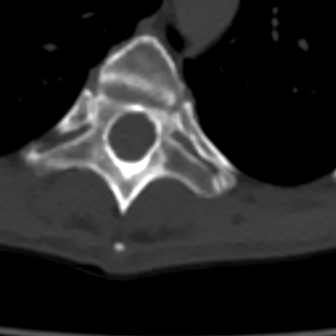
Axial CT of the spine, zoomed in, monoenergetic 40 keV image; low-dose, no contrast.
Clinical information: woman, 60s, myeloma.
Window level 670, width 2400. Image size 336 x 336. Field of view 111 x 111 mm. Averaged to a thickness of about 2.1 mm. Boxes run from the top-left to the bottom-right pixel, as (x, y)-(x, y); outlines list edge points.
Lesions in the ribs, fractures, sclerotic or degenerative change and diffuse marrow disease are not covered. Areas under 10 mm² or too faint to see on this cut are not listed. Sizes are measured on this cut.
Region: thoracic spine.
The slice cuts parts of T4 and T5.
Lesions:
No lytic lesion was outlined on this cut.